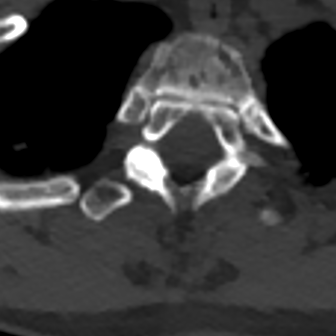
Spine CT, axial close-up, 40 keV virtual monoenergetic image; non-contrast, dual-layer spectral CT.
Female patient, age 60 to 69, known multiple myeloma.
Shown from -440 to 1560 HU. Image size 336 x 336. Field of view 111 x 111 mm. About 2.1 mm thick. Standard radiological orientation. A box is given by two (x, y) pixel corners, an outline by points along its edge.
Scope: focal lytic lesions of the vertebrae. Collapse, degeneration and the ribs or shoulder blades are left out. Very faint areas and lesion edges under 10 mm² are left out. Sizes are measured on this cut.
Region: thoracic spine.
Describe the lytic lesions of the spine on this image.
9 by 5 mm lytic lesion, at (151, 59)-(173, 79). Lytic lesion, 11 by 4 mm, at (219, 49)-(240, 77).
Summary: two lytic lesions. The largest measures 11 by 4 mm.